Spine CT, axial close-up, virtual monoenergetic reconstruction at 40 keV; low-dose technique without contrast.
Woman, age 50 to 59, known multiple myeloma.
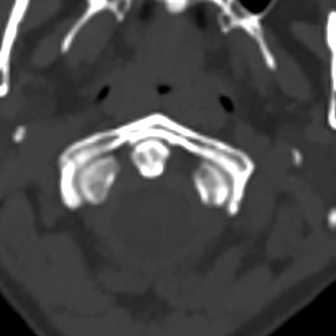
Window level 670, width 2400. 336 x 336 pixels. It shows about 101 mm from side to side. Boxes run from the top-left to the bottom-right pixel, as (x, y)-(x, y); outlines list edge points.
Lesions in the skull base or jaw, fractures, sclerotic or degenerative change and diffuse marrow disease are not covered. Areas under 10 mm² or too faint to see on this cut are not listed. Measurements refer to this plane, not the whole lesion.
Levels in the slice: C1 and C2.
C1 lies at (58, 116)-(253, 213).
Spine lesions on this image:
No lytic lesion was outlined on this cut.